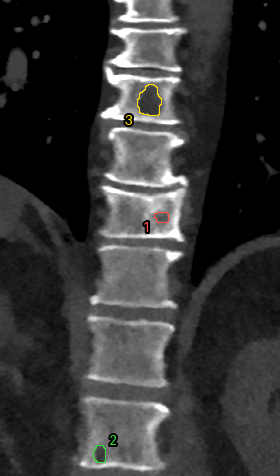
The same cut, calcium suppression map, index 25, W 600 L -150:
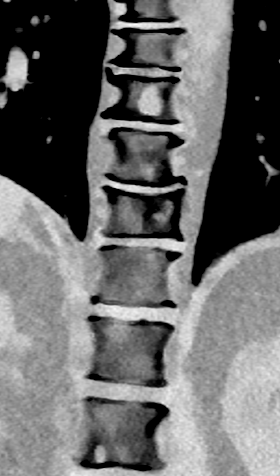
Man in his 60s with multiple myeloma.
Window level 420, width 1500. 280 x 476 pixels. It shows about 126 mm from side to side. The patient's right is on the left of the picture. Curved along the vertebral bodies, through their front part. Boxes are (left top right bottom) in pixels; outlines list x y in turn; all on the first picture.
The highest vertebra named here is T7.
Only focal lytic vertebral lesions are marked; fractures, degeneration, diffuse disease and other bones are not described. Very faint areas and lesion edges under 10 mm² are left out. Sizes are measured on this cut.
First image: coronal CT reformat of the spine, monoenergetic 40 keV image; low-dose, no contrast.
Levels shown: T7 to L2.
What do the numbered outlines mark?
1. Focal lytic lesion, 0.6 x 0.4 cm, at (155 213 167 221).
2. 0.8 x 0.5 cm focal lytic lesion, at (94 446 104 461).
3. 1.4 x 1.0 cm focal lytic lesion, at (138 85 160 114).